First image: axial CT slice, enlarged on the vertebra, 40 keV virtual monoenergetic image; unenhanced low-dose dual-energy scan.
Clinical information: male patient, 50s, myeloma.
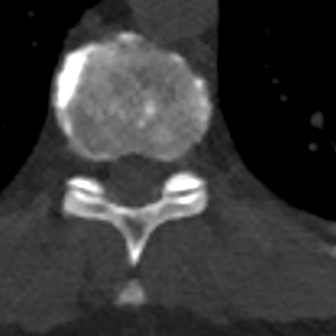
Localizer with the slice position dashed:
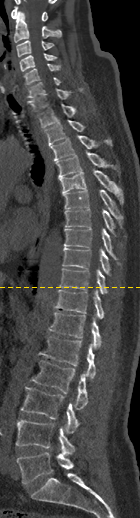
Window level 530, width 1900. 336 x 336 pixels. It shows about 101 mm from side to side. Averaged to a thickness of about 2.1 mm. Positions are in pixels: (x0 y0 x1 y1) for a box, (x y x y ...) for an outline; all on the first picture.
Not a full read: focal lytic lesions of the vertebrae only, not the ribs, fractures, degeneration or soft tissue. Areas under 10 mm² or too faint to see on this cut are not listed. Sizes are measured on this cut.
Levels in the slice: T10 and T11.
Vertebra: (55 35 210 261).
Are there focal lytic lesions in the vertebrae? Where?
No focal lytic lesion is marked on this image.